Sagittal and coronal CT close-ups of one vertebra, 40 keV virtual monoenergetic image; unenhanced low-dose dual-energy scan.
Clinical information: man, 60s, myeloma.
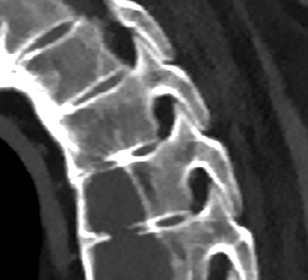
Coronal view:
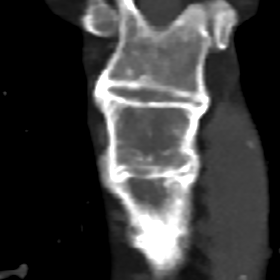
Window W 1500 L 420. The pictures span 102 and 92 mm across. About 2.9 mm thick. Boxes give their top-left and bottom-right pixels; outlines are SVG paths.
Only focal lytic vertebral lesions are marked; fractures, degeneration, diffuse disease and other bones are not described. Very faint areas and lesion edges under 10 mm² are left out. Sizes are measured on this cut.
Region: thoracic spine.
The pictures are centered on T6. Also in view: T4, T5, T7 and T8.
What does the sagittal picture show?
- 11 x 6 mm osteolytic lesion, outline M12 17L15 20L22 19L28 28L9 48V37L14 35L9 27V20Z.
- Partly shown osteolytic lesion, in 2 parts, outline M115 169L129 177L144 207L143 220L127 227L140 236L151 234L167 248V262L173 270L170 279H94V249L111 236L92 229L85 193L93 176Z and x1=133 y1=171 x2=153 y2=198.
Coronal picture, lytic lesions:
- 16 x 11 mm osteolytic lesion, at x1=128 y1=179 x2=171 y2=211.